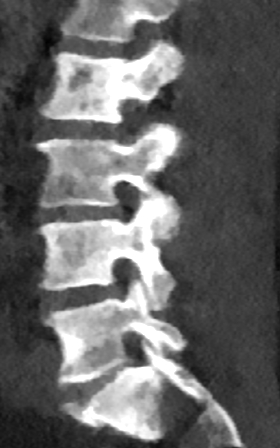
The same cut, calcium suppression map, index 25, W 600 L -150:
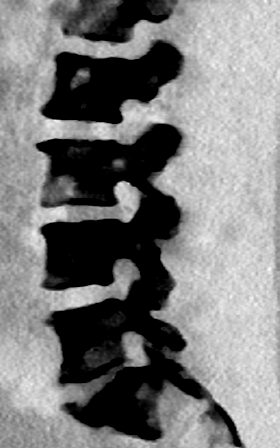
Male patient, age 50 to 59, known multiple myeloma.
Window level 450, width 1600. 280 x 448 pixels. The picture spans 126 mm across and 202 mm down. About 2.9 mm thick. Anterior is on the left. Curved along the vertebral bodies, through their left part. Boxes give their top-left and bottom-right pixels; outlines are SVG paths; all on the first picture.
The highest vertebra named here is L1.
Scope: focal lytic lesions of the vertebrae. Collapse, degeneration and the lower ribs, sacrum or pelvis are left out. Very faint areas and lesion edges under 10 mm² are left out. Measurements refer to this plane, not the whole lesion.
First image: spine CT, sagittal reformat, virtual monoenergetic reconstruction at 40 keV; low-dose, no contrast.
Levels shown: L1 to L5.
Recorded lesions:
0.9 x 0.6 cm focal osteolytic lesion, at x1=76 y1=65 x2=88 y2=83. Focal osteolytic lesion, 1.0 x 0.7 cm, at x1=60 y1=176 x2=74 y2=195.
Summary: two focal osteolytic lesions.